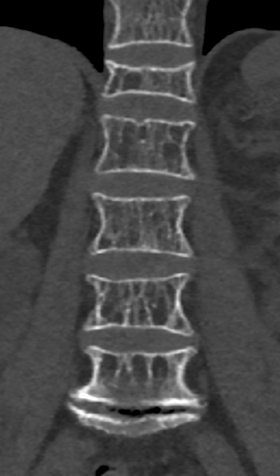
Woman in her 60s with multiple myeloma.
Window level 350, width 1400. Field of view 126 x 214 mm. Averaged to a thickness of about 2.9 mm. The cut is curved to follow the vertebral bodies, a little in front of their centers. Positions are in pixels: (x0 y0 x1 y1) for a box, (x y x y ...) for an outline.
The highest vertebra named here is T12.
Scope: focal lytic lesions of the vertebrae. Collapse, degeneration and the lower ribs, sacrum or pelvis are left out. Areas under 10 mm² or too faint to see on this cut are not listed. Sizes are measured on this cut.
Spine CT, coronal reformat, conventional image; low-dose technique without contrast.
Vertebrae in view: T12 to L5.
Recorded lesions:
Osteolytic lesion, 0.5 x 0.3 cm, seen as 2 separate areas, of which the first was measured, (135 27 141 38) and (142 2 149 17).
Osteolytic lesion, 1.0 x 0.7 cm, seen as 2 separate areas, of which the first was measured, (122 73 141 88) and (109 69 122 92).
Osteolytic lesion, 2.0 x 1.2 cm, seen as 4 separate areas, of which the first was measured, (109 123 136 166), (163 126 183 168), (156 124 166 140) and (140 127 149 138).
Osteolytic lesion, 1.4 x 0.8 cm, seen as 8 separate areas, of which the first was measured, (117 219 139 244), (157 228 178 249), (168 201 175 231), (111 217 121 232), (106 204 121 214), (151 212 162 223), (100 235 110 248) and (144 202 154 210).
Osteolytic lesion, 1.9 x 0.8 cm, seen as 7 separate areas, of which the first was measured, (146 284 167 324), (103 283 121 322), (165 282 173 298), (140 302 145 320), (133 284 139 293), (175 320 182 327) and (123 286 128 297).
Osteolytic lesion, 1.1 x 0.8 cm, seen as 4 separate areas, of which the first was measured, (100 354 117 377), (133 355 147 381), (153 357 169 377) and (120 370 128 379).